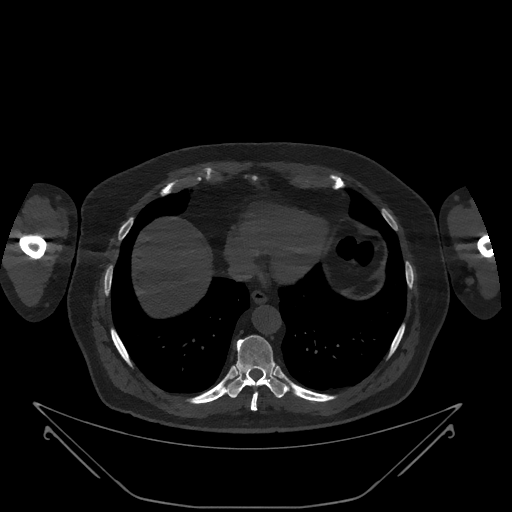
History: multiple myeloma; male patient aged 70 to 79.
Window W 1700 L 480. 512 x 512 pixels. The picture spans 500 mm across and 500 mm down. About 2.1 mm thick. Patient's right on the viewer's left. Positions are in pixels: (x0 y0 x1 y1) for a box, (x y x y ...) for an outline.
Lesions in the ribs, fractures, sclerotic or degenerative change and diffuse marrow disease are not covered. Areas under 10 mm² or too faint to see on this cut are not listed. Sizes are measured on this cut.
Transverse CT image of the body, 40 keV virtual monoenergetic image; unenhanced low-dose dual-energy scan.
The slice lies in the thoracic spine.
Vertebra: (228 335 285 397).
Recorded lesions:
No lytic lesion is recorded on this cut.